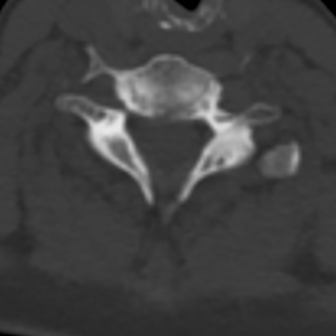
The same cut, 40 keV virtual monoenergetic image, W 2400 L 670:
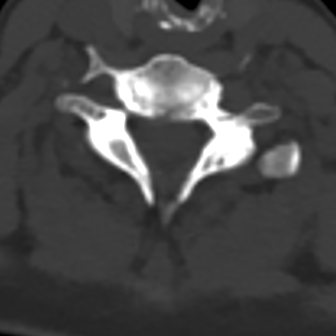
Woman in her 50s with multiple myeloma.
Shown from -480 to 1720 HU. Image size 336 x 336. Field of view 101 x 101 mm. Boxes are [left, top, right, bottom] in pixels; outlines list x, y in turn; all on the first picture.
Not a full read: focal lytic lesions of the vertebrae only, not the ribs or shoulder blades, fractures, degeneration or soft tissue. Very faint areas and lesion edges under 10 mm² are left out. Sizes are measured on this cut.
Top picture: axial CT slice, enlarged on the vertebra, conventional reconstruction; low-dose technique without contrast.
The slice lies in the cervical and thoracic spine.
The slice cuts parts of C6, C7 and T1.
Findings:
No lytic lesion is recorded on this cut.